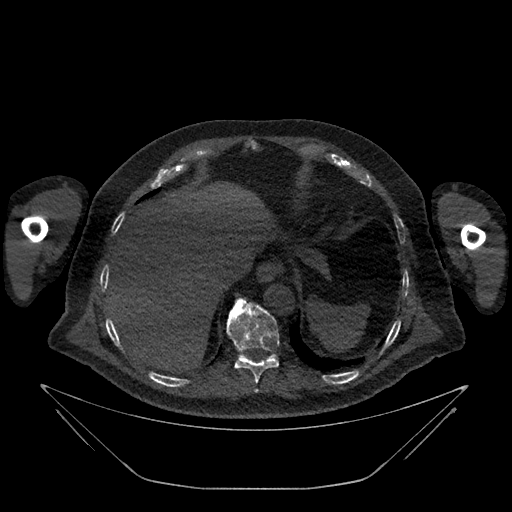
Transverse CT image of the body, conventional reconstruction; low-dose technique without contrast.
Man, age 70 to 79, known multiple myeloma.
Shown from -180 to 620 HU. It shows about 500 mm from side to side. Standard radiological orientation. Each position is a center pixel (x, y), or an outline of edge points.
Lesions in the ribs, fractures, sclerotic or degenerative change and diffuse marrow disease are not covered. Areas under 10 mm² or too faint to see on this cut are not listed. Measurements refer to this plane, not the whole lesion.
Thoracic spine.
This is T10.
Lesions:
7 x 5 mm osteolytic lesion, at center (244, 317). 16 x 14 mm osteolytic lesion, seen as 2 separate areas, of which the first was measured, center (269, 342) and center (270, 325).
Total: two osteolytic lesions. The largest measures 16 x 14 mm.